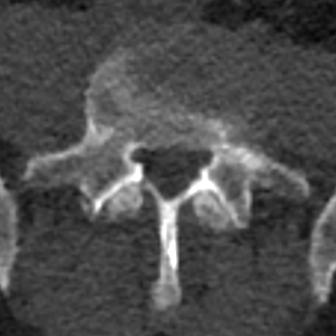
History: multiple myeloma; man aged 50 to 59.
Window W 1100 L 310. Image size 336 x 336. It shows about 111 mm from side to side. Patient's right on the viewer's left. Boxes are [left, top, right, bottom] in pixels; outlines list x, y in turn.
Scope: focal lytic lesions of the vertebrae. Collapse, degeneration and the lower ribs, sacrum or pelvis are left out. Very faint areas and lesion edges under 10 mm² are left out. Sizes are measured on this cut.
Transverse CT image centered on the spine, conventional image; non-contrast, dual-layer spectral CT.
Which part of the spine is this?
Lumbar spine.
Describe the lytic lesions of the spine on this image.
No lytic lesion is recorded on this cut.